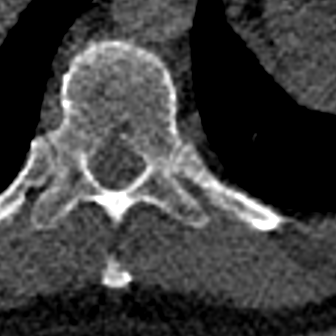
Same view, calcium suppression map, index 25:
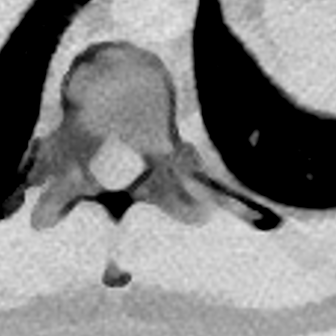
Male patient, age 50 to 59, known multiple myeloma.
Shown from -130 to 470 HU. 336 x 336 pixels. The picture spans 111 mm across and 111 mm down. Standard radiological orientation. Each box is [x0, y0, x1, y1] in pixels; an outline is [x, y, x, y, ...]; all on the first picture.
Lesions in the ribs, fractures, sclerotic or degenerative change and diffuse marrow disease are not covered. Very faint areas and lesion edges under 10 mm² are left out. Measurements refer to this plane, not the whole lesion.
Top picture: spine CT, axial close-up, conventional reconstruction; non-contrast, dual-layer spectral CT.
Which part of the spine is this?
The slice lies in the thoracic spine.
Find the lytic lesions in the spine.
No lytic lesion is recorded on this cut.